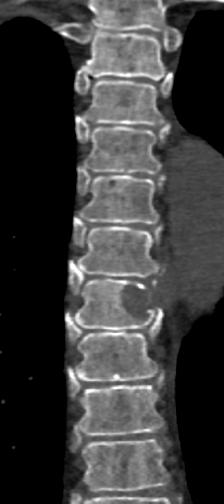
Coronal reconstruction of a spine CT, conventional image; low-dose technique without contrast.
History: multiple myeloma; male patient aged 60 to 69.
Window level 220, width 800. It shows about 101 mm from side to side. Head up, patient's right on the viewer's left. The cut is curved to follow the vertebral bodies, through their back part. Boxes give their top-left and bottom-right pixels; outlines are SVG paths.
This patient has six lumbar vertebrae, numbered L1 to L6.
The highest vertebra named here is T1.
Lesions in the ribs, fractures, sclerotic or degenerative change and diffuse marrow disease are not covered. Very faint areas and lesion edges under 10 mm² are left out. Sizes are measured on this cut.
The image shows T1 to T11.
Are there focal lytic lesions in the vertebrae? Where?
Focal osteolytic lesion, 1.7 x 1.1 cm, at x1=122 y1=285 x2=148 y2=318.
Total: one focal osteolytic lesion.